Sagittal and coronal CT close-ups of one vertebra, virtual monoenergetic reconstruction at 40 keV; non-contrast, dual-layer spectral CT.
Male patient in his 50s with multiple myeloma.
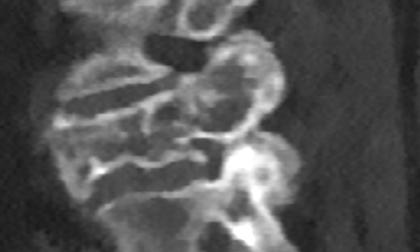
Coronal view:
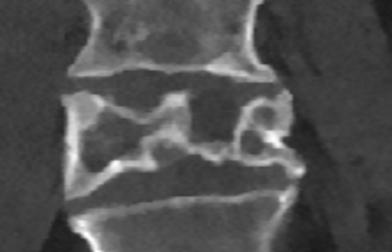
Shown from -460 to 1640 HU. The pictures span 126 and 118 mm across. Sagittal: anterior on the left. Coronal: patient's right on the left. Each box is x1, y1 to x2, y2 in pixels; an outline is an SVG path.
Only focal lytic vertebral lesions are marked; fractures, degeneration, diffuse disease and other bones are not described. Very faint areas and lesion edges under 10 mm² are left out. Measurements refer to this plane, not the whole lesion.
Lumbar spine.
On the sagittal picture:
Osteolytic lesion, 2.4 x 0.7 cm, at x1=106 y1=130 x2=183 y2=155. Osteolytic lesion, 0.8 x 0.6 cm, at x1=157 y1=100 x2=179 y2=119. 1.5 x 0.7 cm osteolytic lesion, outline M232 100L250 103L241 109L243 114L228 130L211 131L209 127L212 124V114L220 113Z.
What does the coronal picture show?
Osteolytic lesion, 0.5 x 0.3 cm, seen as 2 separate areas, of which the first was measured, x1=109 y1=41 x2=125 y2=50 and x1=104 y1=19 x2=116 y2=32. 2.2 x 1.4 cm osteolytic lesion, at x1=81 y1=116 x2=145 y2=171. Osteolytic lesion, 0.8 x 0.6 cm, at x1=240 y1=131 x2=265 y2=153.
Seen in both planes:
Sagittal x1=106 y1=130 x2=183 y2=155 matches coronal x1=240 y1=131 x2=265 y2=153; AP 23 mm, transverse 8 mm, craniocaudal 8 mm.